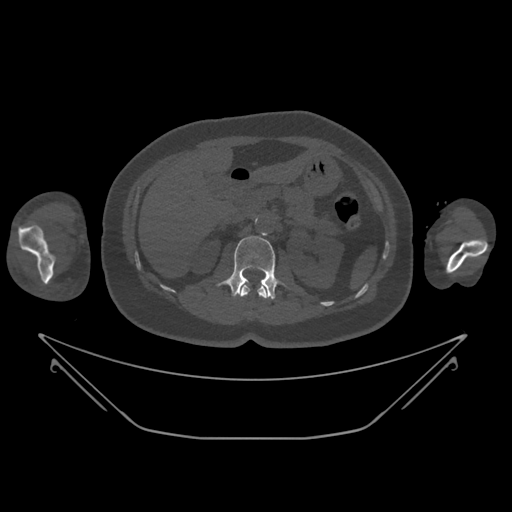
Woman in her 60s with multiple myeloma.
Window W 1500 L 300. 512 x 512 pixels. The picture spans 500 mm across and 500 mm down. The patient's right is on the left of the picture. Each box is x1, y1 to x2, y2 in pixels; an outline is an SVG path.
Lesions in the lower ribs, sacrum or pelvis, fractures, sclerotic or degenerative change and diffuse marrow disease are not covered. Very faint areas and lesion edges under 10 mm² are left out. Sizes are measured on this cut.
CT, axial slice, full field of view, conventional image; low-dose, no contrast.
Region: lumbar spine.
The slice cuts parts of L1 and L2.
The vertebra's cross-section is at x1=217 y1=236 x2=283 y2=298.
Findings:
No lytic lesion is recorded on this cut.